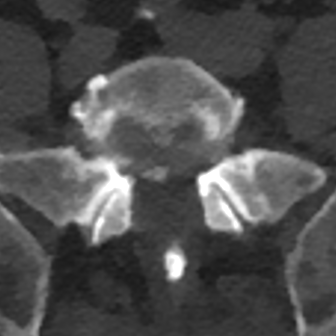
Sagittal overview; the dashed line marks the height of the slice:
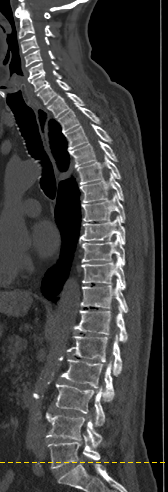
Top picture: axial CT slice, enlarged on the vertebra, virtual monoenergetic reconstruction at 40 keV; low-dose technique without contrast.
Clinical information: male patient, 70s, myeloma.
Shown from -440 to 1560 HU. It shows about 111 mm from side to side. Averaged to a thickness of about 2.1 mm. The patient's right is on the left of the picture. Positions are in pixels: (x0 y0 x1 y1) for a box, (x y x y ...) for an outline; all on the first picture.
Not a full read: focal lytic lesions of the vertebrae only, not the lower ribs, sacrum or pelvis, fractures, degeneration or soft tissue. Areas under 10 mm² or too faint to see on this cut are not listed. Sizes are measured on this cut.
The slice passes through L5.
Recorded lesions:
No lytic lesion was outlined on this cut.